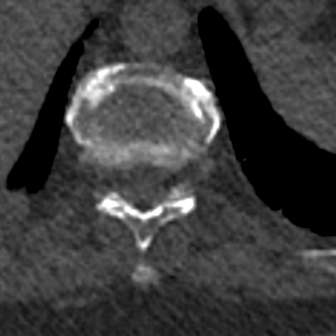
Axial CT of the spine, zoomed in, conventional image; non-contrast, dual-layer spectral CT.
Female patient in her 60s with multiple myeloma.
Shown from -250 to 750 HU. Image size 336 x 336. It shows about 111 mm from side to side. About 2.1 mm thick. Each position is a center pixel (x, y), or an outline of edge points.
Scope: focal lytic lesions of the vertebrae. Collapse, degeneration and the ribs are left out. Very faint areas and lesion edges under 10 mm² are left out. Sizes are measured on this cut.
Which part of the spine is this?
Region: thoracic spine.
Levels in the slice: T10 and T11.
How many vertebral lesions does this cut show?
No focal lytic lesion is marked on this image.